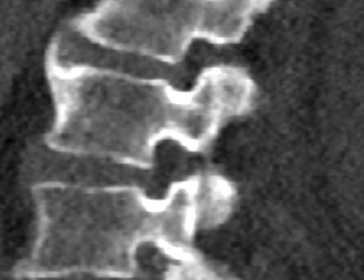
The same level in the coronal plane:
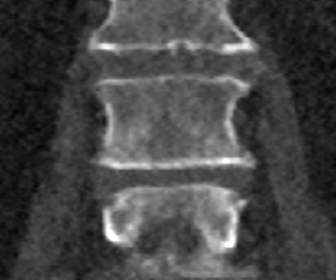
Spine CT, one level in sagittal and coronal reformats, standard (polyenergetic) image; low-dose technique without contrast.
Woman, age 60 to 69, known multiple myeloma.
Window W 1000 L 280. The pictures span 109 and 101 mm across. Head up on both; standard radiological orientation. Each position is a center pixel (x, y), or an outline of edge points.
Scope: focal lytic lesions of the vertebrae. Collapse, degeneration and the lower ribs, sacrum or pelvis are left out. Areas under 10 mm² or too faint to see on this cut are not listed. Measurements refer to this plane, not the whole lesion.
Lumbar spine.
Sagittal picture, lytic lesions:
| Label | Size on this cut | Position |
|---|---|---|
| focal lytic lesion | 12 mm, mean about 60 HU | center (134, 102) |
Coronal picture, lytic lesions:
| Finding | Size | Location |
|---|---|---|
| focal lytic lesion | 11 mm, mean about 60 HU | outline (204, 85) (216, 86) (225, 92) (221, 118) (211, 116) (216, 106) (214, 101) (198, 94) |
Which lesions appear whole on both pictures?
The lesion at center (134, 102) (sagittal) is the one at center (211, 101) (coronal): 10 mm front to back, 8 mm side to side, 11 mm tall.